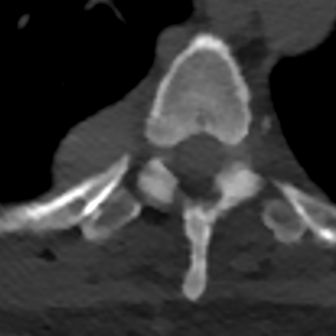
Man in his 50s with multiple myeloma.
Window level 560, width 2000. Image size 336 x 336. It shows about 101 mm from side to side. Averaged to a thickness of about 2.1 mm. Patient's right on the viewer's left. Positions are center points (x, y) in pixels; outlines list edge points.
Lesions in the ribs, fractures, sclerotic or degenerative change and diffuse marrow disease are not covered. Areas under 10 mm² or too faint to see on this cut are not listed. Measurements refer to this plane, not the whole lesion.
Spine CT, axial close-up, virtual monoenergetic reconstruction at 40 keV; non-contrast, dual-layer spectral CT.
Thoracic spine.
Levels in the slice: T4 and T5.
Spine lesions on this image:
No focal lytic lesion is marked on this image.